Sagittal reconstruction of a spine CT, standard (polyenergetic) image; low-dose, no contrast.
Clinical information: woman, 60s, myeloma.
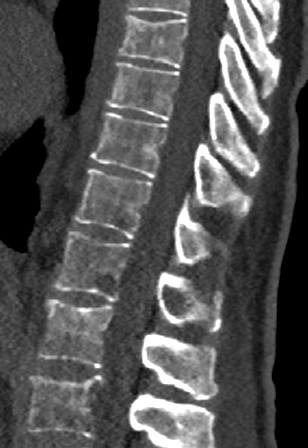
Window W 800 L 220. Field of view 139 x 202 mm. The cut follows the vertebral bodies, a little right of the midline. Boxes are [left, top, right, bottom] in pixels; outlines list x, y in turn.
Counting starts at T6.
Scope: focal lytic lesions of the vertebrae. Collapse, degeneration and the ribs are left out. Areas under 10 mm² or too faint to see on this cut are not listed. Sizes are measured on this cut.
Vertebrae in view: T6 to L2.
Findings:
- Focal lytic lesion, 6 by 4 mm, at [201, 170, 211, 180].
- Focal lytic lesion, 4 by 3 mm, at [116, 220, 124, 226].
- Focal lytic lesion, 9 by 8 mm, at [96, 273, 115, 292].
- Focal lytic lesion, 12 by 8 mm, at [164, 289, 185, 313].